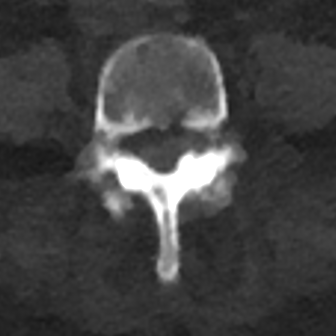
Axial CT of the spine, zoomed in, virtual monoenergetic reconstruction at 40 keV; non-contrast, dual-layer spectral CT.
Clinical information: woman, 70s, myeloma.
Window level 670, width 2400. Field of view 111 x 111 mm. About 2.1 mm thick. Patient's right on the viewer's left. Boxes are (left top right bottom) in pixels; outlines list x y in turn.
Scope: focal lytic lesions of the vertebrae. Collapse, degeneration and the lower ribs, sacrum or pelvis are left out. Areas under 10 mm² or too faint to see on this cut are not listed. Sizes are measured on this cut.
Region: lumbar spine.
Vertebra: (78 35 245 279).
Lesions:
No lytic lesion was outlined on this cut.